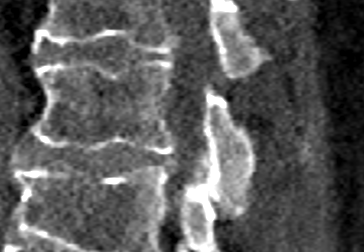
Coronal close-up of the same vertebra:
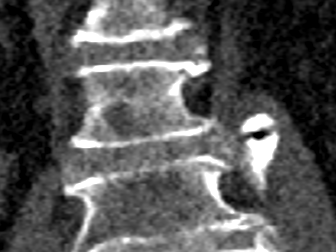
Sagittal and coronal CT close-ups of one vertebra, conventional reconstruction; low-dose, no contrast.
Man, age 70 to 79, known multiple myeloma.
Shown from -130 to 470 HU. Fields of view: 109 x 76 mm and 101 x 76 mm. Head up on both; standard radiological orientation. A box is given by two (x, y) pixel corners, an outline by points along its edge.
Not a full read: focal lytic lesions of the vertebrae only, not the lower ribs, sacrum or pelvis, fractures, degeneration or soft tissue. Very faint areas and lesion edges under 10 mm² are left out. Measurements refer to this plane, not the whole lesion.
Thoracic and lumbar spine.
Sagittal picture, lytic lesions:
10 x 5 mm focal osteolytic lesion, at (51, 102)-(69, 135).
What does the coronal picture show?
10 x 8 mm focal osteolytic lesion, at (104, 102)-(132, 134).
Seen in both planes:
Sagittal (51, 102)-(69, 135) matches coronal (104, 102)-(132, 134); AP 6 mm, transverse 8 mm, craniocaudal 10 mm.